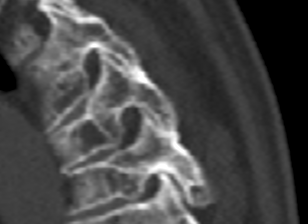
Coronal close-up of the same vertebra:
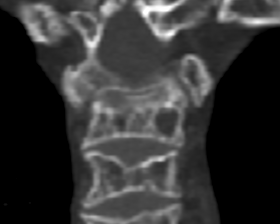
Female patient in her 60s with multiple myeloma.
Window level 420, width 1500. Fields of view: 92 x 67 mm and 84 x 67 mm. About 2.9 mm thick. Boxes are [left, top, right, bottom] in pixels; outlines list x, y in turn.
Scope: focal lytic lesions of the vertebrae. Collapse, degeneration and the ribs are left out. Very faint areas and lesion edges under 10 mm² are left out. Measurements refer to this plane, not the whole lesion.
Two enlarged CT reformats of a vertebra, sagittal then coronal, standard (polyenergetic) image; unenhanced low-dose dual-energy scan.
The pictures show the thoracic spine.
The pictures are centered on T5. Neighbors in view: T3, T4, T6 and T7.
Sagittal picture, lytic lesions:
Focal lytic lesion, 9 x 3 mm, at [54, 88, 78, 110].
Focal lytic lesion, 8 x 7 mm, at [80, 122, 105, 149].
Focal lytic lesion, 6 x 3 mm, at [106, 174, 124, 187].
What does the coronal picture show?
Focal lytic lesion, 8 x 7 mm, at [155, 110, 177, 136].
Focal lytic lesion, 9 x 4 mm, seen as 2 separate areas, of which the first was measured, [107, 162, 123, 188] and [149, 162, 167, 177].
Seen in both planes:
Sagittal [80, 122, 105, 149] matches coronal [155, 110, 177, 136]; AP 8 mm, transverse 7 mm, craniocaudal 8 mm.